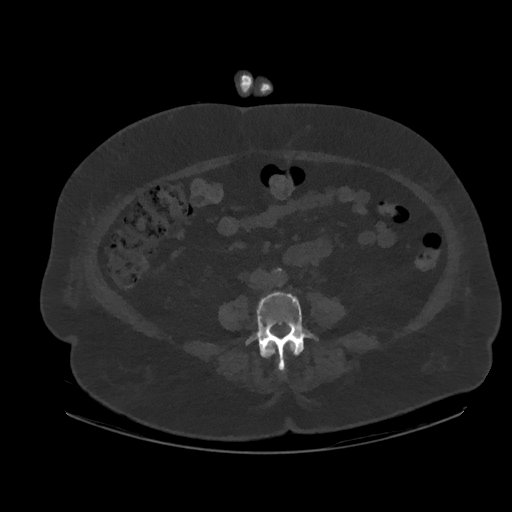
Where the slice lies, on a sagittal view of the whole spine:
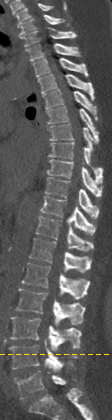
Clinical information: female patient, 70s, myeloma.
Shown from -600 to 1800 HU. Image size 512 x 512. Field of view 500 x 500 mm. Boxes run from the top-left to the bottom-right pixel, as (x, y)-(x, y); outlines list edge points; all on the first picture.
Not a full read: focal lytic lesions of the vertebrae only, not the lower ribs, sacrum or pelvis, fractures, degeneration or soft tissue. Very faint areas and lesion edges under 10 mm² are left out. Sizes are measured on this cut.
Top picture: CT, axial slice, full field of view, virtual monoenergetic reconstruction at 40 keV; unenhanced low-dose dual-energy scan.
This is L4.
The vertebra's cross-section is at (246, 292)-(317, 369).
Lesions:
No lytic lesion is recorded on this cut.